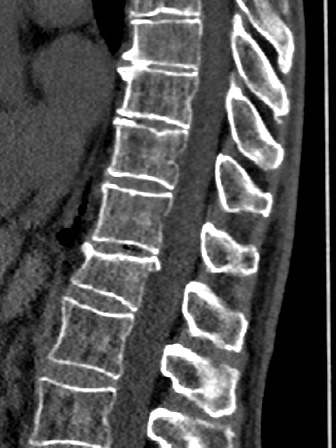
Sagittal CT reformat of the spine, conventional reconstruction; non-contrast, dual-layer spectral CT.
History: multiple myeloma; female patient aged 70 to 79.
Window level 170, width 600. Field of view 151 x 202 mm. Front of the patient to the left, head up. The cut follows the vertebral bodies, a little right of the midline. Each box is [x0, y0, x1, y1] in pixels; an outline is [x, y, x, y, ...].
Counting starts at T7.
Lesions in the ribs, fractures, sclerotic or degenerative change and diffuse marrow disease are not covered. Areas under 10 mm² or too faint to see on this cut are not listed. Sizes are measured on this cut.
Levels shown: T7 to L2.
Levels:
T7: [133, 0, 293, 71]
T8: [124, 16, 288, 116]
T9: [118, 66, 282, 168]
T10: [107, 119, 271, 215]
T11: [93, 183, 258, 274]
T12: [72, 243, 247, 351]
L1: [49, 298, 238, 415]
L2: [30, 378, 233, 447]
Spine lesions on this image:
Focal lytic lesion, 14 by 7 mm, at [127, 134, 141, 165]; about 30 HU inside. Focal lytic lesion, 14 by 8 mm, seen as 2 separate areas, of which the first was measured, [56, 395, 73, 425] and [43, 387, 53, 405]; about 20 HU inside.
Summary: two focal lytic lesions.